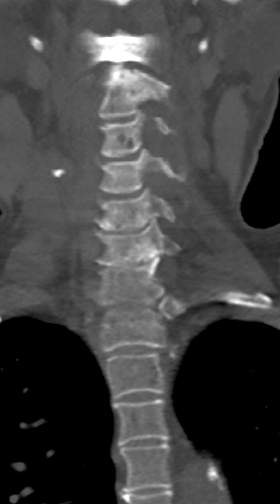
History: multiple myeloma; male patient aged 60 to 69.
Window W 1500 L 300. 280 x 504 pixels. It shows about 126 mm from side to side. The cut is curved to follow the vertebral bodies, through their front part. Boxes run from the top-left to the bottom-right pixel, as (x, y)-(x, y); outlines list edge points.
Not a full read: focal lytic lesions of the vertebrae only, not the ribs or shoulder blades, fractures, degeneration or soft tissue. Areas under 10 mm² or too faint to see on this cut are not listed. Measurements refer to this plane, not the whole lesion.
Coronal reconstruction of a spine CT, standard (polyenergetic) image; non-contrast, dual-layer spectral CT.
Vertebrae in view: C1 to T5.
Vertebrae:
C1: (88, 33)-(150, 61)
C2: (99, 66)-(168, 117)
C3: (101, 112)-(169, 156)
C4: (100, 150)-(182, 192)
C5: (99, 189)-(175, 229)
C6: (97, 222)-(179, 266)
C7: (95, 257)-(164, 305)
T1: (100, 309)-(165, 350)
T2: (105, 353)-(165, 397)
T3: (113, 399)-(169, 444)
T4: (120, 444)-(170, 491)
T5: (122, 491)-(171, 503)
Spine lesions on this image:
No lytic lesion was outlined on this cut.